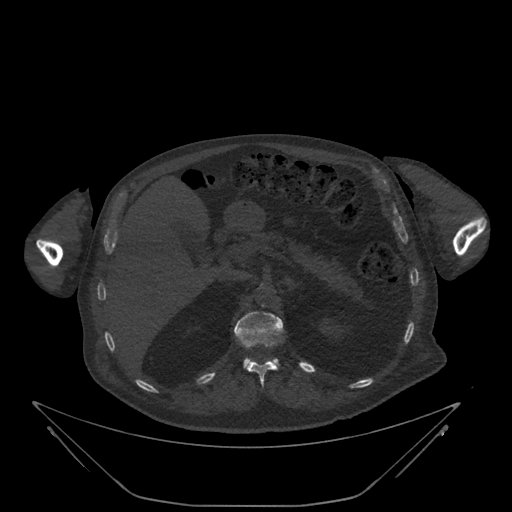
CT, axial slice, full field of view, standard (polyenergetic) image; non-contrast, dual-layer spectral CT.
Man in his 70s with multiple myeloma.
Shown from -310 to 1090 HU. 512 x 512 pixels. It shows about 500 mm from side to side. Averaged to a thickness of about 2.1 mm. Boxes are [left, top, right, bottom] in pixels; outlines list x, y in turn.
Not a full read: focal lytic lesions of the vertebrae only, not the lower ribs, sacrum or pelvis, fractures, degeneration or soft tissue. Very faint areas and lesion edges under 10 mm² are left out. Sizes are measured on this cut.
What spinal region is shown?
The slice lies in the thoracic and lumbar spine.
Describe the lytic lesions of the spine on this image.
No lytic lesion is recorded on this cut.